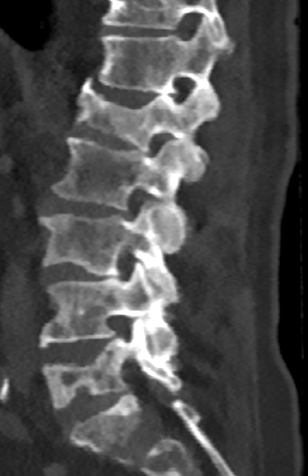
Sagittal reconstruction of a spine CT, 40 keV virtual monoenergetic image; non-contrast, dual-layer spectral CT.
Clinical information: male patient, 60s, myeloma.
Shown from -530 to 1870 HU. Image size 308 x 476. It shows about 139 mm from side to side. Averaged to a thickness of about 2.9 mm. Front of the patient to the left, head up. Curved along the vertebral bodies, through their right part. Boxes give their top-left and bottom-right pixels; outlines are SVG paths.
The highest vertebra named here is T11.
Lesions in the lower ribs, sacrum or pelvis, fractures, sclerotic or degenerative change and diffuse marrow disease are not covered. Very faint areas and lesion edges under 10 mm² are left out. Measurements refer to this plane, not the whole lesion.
Levels shown: T11 to L5.
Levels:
T11: x1=102 y1=0 x2=227 y2=43
T12: x1=100 y1=19 x2=234 y2=112
L1: x1=76 y1=78 x2=214 y2=176
L2: x1=53 y1=138 x2=187 y2=252
L3: x1=40 y1=202 x2=177 y2=300
L4: x1=40 y1=262 x2=177 y2=363
L5: x1=44 y1=319 x2=182 y2=408
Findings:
13 by 8 mm osteolytic lesion, outline M77 222L95 225V232L90 240L88 238L79 239L75 237L72 239L70 237V230L76 227Z. 17 by 13 mm osteolytic lesion, seen as 2 separate areas, of which the first was measured, outline M91 306L103 307L106 313L97 316V330L92 334H77L76 328L78 323L71 321L72 317L70 312L75 309L76 318L79 319Z and x1=50 y1=323 x2=63 y2=336. 4 by 4 mm osteolytic lesion, at x1=105 y1=295 x2=114 y2=303. 6 by 5 mm osteolytic lesion, at x1=63 y1=373 x2=75 y2=384.
In all, four osteolytic lesions on this image. Largest: 17 by 13 mm.